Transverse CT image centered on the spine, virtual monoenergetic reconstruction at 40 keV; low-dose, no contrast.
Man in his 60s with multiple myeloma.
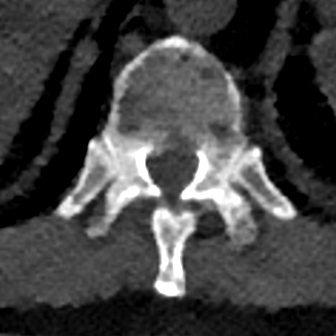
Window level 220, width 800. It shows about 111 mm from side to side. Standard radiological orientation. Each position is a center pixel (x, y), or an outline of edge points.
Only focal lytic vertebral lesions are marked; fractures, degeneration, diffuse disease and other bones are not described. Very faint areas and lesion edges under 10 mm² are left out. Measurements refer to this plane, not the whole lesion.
Thoracic spine.
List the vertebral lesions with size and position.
- 5 x 3 mm focal osteolytic lesion, at center (206, 73).
- 7 x 4 mm focal osteolytic lesion, at center (220, 131).